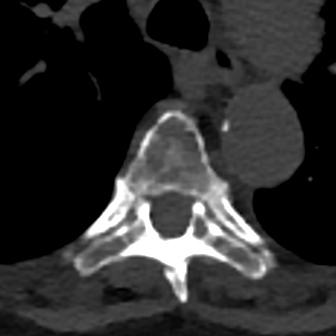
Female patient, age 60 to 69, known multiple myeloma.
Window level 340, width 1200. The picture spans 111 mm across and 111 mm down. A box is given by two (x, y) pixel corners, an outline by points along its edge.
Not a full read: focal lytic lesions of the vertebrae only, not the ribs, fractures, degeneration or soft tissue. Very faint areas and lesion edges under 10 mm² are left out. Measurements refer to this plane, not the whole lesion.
Axial CT of the spine, zoomed in, virtual monoenergetic reconstruction at 40 keV; non-contrast, dual-layer spectral CT.
Thoracic spine.
Recorded lesions:
| Label | Size on this cut | Position |
|---|---|---|
| focal osteolytic lesion | 1.4 x 0.8 cm | outline (170, 117) (174, 117) (183, 124) (186, 131) (194, 134) (198, 146) (196, 150) (185, 150) (184, 141) (180, 137) (161, 135) (161, 126) |